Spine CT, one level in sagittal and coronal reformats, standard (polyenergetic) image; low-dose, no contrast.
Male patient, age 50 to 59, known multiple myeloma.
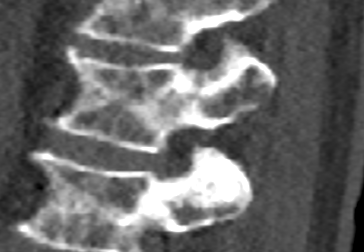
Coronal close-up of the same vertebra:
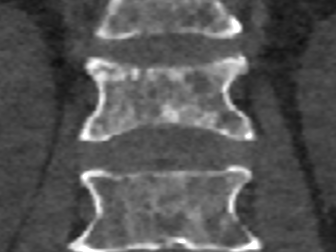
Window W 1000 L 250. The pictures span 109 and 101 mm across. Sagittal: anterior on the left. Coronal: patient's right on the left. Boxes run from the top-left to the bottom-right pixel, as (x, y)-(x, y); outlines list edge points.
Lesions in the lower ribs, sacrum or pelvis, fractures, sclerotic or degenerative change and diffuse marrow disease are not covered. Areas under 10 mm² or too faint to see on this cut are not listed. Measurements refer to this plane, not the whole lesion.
The pictures show the thoracic and lumbar spine.
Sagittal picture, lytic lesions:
- Osteolytic lesion, 7 by 4 mm, at (100, 15)-(118, 32).
- Osteolytic lesion, 6 by 4 mm, at (78, 112)-(96, 124).
- Osteolytic lesion, 8 by 6 mm, seen as 3 separate areas, of which the first was measured, outline (130, 74) (135, 75) (134, 83) (140, 84) (149, 92) (140, 100) (129, 97) (124, 82), (148, 70)-(166, 86) and (101, 69)-(118, 78).
- Osteolytic lesion, 16 by 9 mm, seen as 3 separate areas, of which the first was measured, (97, 177)-(144, 208), (85, 223)-(113, 246) and (62, 171)-(83, 182).
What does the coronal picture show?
- Osteolytic lesion, 9 by 7 mm, at (184, 3)-(212, 26).
- Osteolytic lesion, 8 by 6 mm, at (186, 71)-(209, 94).
- Osteolytic lesion, 6 by 3 mm, at (217, 113)-(234, 124).
- Osteolytic lesion, 22 by 11 mm, seen as 2 separate areas, of which the first was measured, (90, 177)-(127, 248) and (204, 211)-(247, 246).
- Osteolytic lesion, 8 by 5 mm, at (156, 215)-(181, 232).
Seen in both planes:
Sagittal (100, 15)-(118, 32) matches coronal (184, 3)-(212, 26); AP 6 mm, transverse 8 mm, craniocaudal 7 mm.
The lesion at (78, 112)-(96, 124) (sagittal) is the one at (217, 113)-(234, 124) (coronal): 6 mm front to back, 5 mm side to side, 4 mm tall.